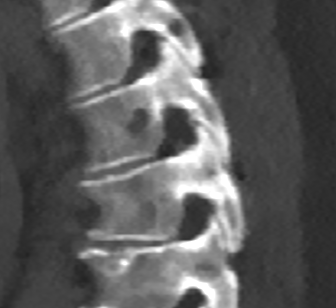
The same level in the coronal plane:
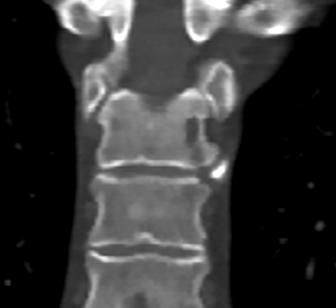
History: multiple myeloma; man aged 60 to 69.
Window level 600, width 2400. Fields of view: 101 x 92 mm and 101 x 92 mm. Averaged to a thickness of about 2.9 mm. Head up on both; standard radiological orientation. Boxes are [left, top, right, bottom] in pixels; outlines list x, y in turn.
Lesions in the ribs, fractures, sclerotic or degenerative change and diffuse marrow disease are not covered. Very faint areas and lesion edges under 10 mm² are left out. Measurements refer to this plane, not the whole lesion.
Spine CT, one level in sagittal and coronal reformats, virtual monoenergetic reconstruction at 40 keV; low-dose technique without contrast.
The pictures show the thoracic spine.
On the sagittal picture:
8 x 5 mm lytic lesion, at [127, 109, 148, 135]. 5 x 5 mm lytic lesion, at [140, 203, 155, 219].
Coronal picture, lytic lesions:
8 x 4 mm lytic lesion, at [185, 117, 198, 144]. Lytic lesion, partly shown, at [131, 292, 146, 307].
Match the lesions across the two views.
Sagittal [127, 109, 148, 135] matches coronal [185, 117, 198, 144]; AP 6 mm, transverse 4 mm, craniocaudal 8 mm.